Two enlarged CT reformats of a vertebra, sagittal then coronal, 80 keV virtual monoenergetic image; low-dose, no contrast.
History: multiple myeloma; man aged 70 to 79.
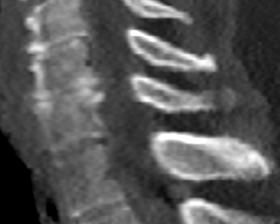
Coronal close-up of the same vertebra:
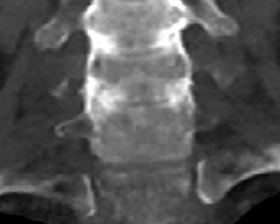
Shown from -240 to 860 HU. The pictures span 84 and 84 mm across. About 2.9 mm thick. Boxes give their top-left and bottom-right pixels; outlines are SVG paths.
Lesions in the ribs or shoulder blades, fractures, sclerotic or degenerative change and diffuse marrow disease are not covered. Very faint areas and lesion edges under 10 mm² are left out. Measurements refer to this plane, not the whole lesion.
Region: cervical and thoracic spine.
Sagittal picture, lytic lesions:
No focal lytic lesion is marked on this image.
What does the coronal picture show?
No focal lytic lesion is marked on this image.